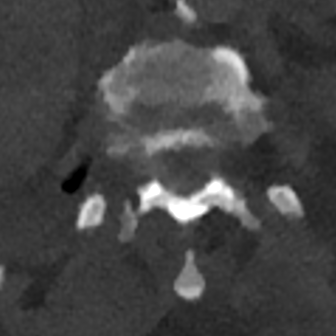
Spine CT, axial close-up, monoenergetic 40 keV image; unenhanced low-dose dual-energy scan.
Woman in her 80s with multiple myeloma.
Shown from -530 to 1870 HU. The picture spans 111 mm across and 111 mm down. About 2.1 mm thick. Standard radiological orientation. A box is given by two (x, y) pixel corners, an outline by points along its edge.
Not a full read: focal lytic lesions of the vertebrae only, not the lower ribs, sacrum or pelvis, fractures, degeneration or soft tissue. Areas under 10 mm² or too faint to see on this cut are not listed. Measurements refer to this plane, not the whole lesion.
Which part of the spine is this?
Thoracic and lumbar spine.
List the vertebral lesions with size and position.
No lytic lesion was outlined on this cut.